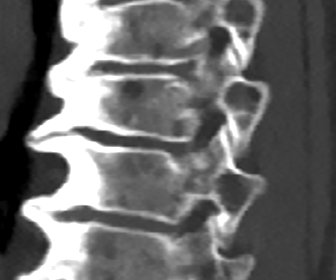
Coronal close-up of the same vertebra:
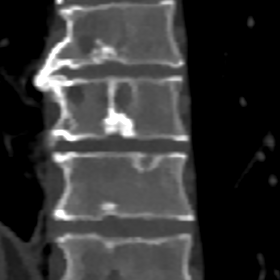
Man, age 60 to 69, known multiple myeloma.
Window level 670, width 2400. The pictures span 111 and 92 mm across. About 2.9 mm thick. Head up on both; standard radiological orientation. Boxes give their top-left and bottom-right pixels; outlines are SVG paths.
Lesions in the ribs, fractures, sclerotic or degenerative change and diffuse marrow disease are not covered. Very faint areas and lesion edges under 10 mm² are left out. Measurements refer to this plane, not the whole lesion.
Spine CT, one level in sagittal and coronal reformats, 40 keV virtual monoenergetic image; low-dose technique without contrast.
The pictures show the thoracic spine.
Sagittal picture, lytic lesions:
Osteolytic lesion, 0.6 x 0.4 cm, at x1=126 y1=82 x2=141 y2=97.
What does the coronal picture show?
- Osteolytic lesion, 0.6 x 0.4 cm, at x1=71 y1=86 x2=83 y2=101.
- Osteolytic lesion, partly visible, at x1=83 y1=270 x2=117 y2=279.
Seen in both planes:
Sagittal x1=126 y1=82 x2=141 y2=97 matches coronal x1=71 y1=86 x2=83 y2=101; AP 5 mm, transverse 4 mm, craniocaudal 5 mm.